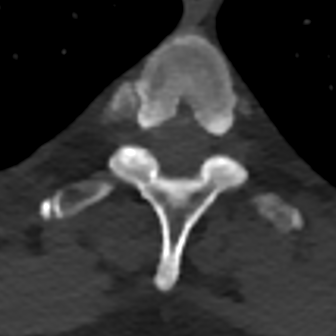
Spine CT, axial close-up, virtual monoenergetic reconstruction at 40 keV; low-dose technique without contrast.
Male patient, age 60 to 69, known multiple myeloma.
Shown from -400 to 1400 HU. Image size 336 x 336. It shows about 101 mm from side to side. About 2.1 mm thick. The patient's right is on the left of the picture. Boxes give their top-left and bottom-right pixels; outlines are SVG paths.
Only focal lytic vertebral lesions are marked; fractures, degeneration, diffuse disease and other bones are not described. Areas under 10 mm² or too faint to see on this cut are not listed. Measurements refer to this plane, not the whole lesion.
Region: thoracic spine.
Levels in the slice: T3 and T4.
Vertebra: x1=110 y1=35 x2=247 y2=289.
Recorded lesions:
No lytic lesion was outlined on this cut.